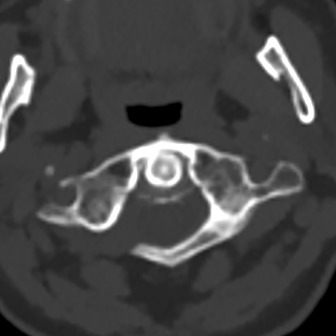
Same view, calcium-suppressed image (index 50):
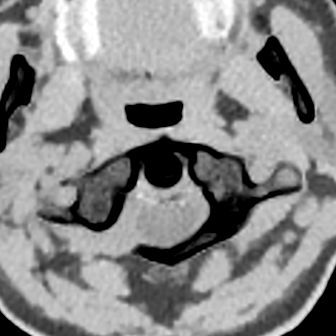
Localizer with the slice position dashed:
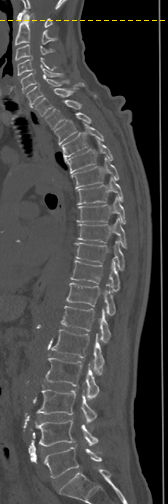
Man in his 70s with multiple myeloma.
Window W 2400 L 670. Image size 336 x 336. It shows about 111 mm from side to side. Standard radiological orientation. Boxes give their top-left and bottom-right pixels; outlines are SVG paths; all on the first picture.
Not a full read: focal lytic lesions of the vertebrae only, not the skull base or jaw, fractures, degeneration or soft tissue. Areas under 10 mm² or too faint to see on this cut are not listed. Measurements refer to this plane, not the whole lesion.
Top picture: axial CT of the spine, zoomed in, virtual monoenergetic reconstruction at 40 keV; non-contrast, dual-layer spectral CT.
The slice cuts parts of C1 and C2.
Vertebra: x1=39 y1=135 x2=304 y2=266.
Lesions:
[{"label": "focal lytic lesion", "size": "0.6 x 0.3 cm", "location": "x1=109 y1=164 x2=126 y2=174"}]